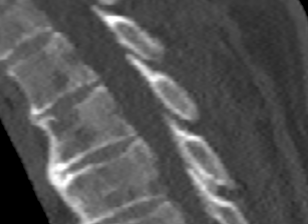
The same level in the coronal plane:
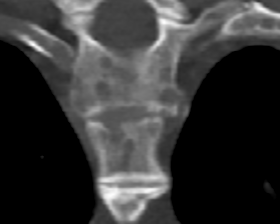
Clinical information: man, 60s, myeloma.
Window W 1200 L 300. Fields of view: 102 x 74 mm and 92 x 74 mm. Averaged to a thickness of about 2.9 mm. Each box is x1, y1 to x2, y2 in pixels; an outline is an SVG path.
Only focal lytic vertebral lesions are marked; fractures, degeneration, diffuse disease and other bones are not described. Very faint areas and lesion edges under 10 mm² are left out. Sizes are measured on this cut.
Spine CT, one level in sagittal and coronal reformats, virtual monoenergetic reconstruction at 80 keV; non-contrast, dual-layer spectral CT.
Thoracic spine.
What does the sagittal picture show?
[{"label": "focal lytic lesion", "size": "partly visible", "location": "x1=0 y1=0 x2=15 y2=13"},
{"label": "focal lytic lesion", "size": "6 mm", "location": "x1=52 y1=71 x2=67 y2=89"},
{"label": "focal lytic lesion", "size": "6 mm", "location": "x1=61 y1=52 x2=80 y2=64"},
{"label": "focal lytic lesion", "size": "10 mm", "location": "outline M56 112H74L77 113V118L69 127L56 133L52 129V122L57 120L54 115Z"},
{"label": "focal lytic lesion", "size": "8 mm", "location": "outline M80 128L89 129L94 133L89 145L83 149L74 144L75 133Z"},
{"label": "focal lytic lesion", "size": "6 mm", "location": "x1=106 y1=193 x2=122 y2=208"},
{"label": "focal lytic lesion", "size": "5 mm", "location": "x1=149 y1=182 x2=162 y2=193"}]
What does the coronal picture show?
[{"label": "focal lytic lesion", "size": "6 mm", "location": "x1=97 y1=81 x2=112 y2=94"},
{"label": "focal lytic lesion", "size": "13 mm", "location": "outline M104 57L111 60L112 68H125L134 74V79L122 81L111 74V67L100 65V60Z"},
{"label": "focal lytic lesion", "size": "6 mm", "location": "x1=159 y1=90 x2=176 y2=101"},
{"label": "focal lytic lesion", "size": "5 mm", "location": "x1=160 y1=66 x2=170 y2=78"},
{"label": "focal lytic lesion", "size": "6 mm", "location": "x1=108 y1=126 x2=123 y2=141"},
{"label": "focal lytic lesion", "size": "11 mm", "location": "outline M127 140H130L133 146L129 154V169L118 171L115 167L121 160L124 143Z"}]
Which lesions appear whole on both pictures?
Sagittal x1=52 y1=71 x2=67 y2=89 matches coronal x1=97 y1=81 x2=112 y2=94; AP 5 mm, transverse 5 mm, craniocaudal 6 mm.
The lesion at x1=61 y1=52 x2=80 y2=64 (sagittal) is the one at x1=100 y1=57 x2=135 y2=81 (coronal): 6 mm front to back, 12 mm side to side, 8 mm tall.
Sagittal x1=52 y1=112 x2=77 y2=133 matches coronal x1=108 y1=126 x2=123 y2=141; AP 8 mm, transverse 5 mm, craniocaudal 7 mm.
The lesion at x1=74 y1=128 x2=94 y2=149 (sagittal) is the one at x1=115 y1=140 x2=133 y2=171 (coronal): 7 mm front to back, 6 mm side to side, 10 mm tall.